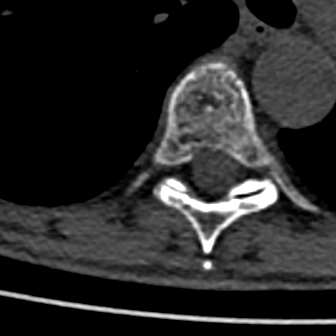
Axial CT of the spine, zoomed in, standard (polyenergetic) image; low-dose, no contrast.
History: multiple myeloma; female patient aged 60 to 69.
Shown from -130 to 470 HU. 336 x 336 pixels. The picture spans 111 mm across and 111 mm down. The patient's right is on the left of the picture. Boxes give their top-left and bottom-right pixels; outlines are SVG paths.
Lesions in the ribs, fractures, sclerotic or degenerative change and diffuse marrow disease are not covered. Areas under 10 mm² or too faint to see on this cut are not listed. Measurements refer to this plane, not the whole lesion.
Region: thoracic spine.
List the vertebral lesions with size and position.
7 x 3 mm osteolytic lesion, at x1=179 y1=134 x2=199 y2=143. Osteolytic lesion, 8 x 5 mm, at x1=196 y1=94 x2=218 y2=109. 5 x 4 mm osteolytic lesion, at x1=244 y1=147 x2=257 y2=161.
Total: three osteolytic lesions.